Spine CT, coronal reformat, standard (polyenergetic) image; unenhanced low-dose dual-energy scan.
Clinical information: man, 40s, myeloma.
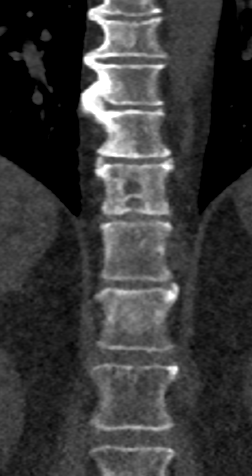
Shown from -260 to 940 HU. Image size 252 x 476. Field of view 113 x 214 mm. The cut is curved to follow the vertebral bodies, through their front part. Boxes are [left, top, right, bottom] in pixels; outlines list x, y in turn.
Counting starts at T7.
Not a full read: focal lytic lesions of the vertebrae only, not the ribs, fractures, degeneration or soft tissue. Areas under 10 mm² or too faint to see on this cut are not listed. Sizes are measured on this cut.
Vertebrae in view: T7 to L3.
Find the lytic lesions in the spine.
7 x 5 mm focal lytic lesion, at [125, 182, 140, 192]. Focal lytic lesion, 7 x 4 mm, at [126, 198, 141, 206].
Total: two focal lytic lesions.